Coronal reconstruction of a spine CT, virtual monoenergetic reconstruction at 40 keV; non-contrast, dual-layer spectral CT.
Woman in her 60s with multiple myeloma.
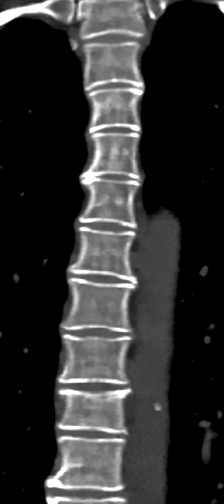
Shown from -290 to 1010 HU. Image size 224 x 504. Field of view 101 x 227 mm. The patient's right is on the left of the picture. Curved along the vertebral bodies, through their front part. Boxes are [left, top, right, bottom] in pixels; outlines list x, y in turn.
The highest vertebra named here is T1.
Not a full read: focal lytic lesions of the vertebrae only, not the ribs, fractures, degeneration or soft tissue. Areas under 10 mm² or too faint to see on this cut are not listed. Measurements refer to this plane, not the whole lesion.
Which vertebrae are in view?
The image shows T1 to T11.
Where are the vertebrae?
T1: [77, 0, 145, 37]; T2: [84, 42, 142, 88]; T3: [90, 89, 141, 131]; T4: [85, 133, 138, 177]; T5: [79, 177, 138, 226]; T6: [70, 227, 134, 280]; T7: [64, 278, 132, 330]; T8: [59, 335, 130, 384]; T9: [57, 389, 129, 431]; T10: [46, 436, 123, 489]; T11: [48, 497, 125, 503]
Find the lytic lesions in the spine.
Osteolytic lesion, 7 mm, at [92, 50, 102, 61].
Osteolytic lesion, 7 mm, seen as 2 separate areas, of which the first was measured, [124, 157, 132, 171] and [103, 150, 109, 160].
Osteolytic lesion, 6 mm, at [118, 185, 127, 196].
Osteolytic lesion, 8 mm, at [109, 341, 121, 354].